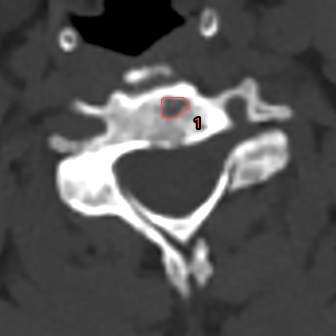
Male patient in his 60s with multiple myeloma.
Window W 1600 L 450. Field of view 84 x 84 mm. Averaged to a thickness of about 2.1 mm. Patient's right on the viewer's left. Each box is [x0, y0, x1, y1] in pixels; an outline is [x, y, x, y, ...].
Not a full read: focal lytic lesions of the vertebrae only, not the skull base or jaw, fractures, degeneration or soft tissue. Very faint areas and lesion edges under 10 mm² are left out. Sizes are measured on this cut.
Transverse CT image centered on the spine, monoenergetic 40 keV image; unenhanced low-dose dual-energy scan.
Cervical spine.
The slice cuts parts of C5 and C6.
C5 lies at [50, 79, 290, 295].
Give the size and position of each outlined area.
1. 7 x 5 mm lytic lesion, at [162, 98, 188, 117].